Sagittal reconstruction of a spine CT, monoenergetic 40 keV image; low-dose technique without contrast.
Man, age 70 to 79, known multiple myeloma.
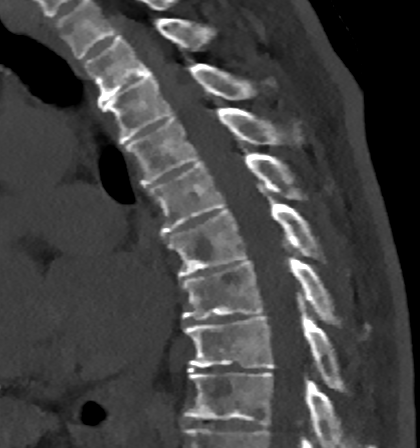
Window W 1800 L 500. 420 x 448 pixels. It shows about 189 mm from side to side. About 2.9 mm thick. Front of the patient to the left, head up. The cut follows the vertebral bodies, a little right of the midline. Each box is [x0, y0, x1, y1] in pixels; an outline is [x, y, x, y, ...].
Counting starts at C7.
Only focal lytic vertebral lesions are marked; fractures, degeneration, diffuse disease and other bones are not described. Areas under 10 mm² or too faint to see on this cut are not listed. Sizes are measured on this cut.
The image shows C7 to T10.
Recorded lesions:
[{"label": "osteolytic lesion", "size": "8 by 5 mm", "location": "[57, 23, 73, 35]"},
{"label": "osteolytic lesion", "size": "7 by 5 mm", "location": "[97, 57, 108, 71]"},
{"label": "osteolytic lesion", "size": "4 by 3 mm", "location": "[107, 78, 114, 84]"},
{"label": "osteolytic lesion", "size": "6 by 4 mm", "location": "[122, 116, 133, 127]"},
{"label": "osteolytic lesion", "size": "5 by 4 mm", "location": "[168, 212, 178, 221]"},
{"label": "osteolytic lesion", "size": "11 by 8 mm", "location": "[195, 236, 212, 260]"},
{"label": "osteolytic lesion", "size": "8 by 5 mm", "location": "[222, 273, 238, 283]"},
{"label": "osteolytic lesion", "size": "10 by 8 mm", "location": "[202, 331, 221, 349]"},
{"label": "osteolytic lesion", "size": "11 by 9 mm", "location": "[210, 379, 231, 398]"},
{"label": "osteolytic lesion", "size": "6 by 5 mm", "location": "[252, 409, 264, 419]"},
{"label": "osteolytic lesion", "size": "partly visible", "location": "[198, 436, 208, 447]"}]